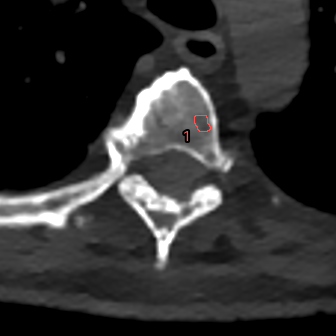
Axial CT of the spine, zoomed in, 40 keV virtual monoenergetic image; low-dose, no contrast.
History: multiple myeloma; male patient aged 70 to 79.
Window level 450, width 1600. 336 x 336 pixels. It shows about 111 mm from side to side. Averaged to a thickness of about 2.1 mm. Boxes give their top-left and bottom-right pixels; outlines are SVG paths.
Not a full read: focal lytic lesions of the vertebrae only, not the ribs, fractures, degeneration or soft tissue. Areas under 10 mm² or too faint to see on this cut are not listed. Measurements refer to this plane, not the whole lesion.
Thoracic spine.
The slice cuts parts of T4 and T5.
The vertebra's cross-section is at x1=121 y1=69 x2=221 y2=263.
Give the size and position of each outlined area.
1. 6 mm lytic lesion, at x1=195 y1=116 x2=209 y2=130.